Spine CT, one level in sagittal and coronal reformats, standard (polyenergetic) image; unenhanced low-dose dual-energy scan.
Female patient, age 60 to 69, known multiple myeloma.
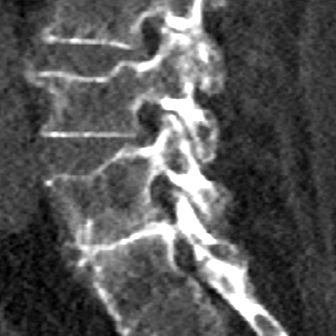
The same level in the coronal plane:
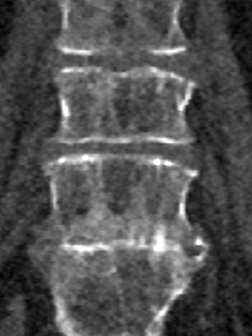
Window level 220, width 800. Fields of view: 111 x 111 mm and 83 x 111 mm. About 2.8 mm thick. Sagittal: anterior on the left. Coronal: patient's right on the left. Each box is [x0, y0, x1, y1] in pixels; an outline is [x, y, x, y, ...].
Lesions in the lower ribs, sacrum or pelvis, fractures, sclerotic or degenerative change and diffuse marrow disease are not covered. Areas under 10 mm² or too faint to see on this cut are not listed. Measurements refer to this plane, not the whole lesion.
Region: lumbar spine.
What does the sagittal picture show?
22 by 16 mm lytic lesion, at [73, 164, 135, 217].
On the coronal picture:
10 by 7 mm lytic lesion, at [148, 5, 170, 34].
16 by 13 mm lytic lesion, at [114, 91, 160, 131].
18 by 10 mm lytic lesion, at [59, 172, 89, 225].
18 by 13 mm lytic lesion, at [102, 160, 144, 213].
5 by 3 mm lytic lesion, at [165, 208, 176, 220].
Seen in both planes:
Sagittal [73, 164, 135, 217] matches coronal [59, 172, 89, 225]; AP 21 mm, transverse 10 mm, craniocaudal 18 mm.